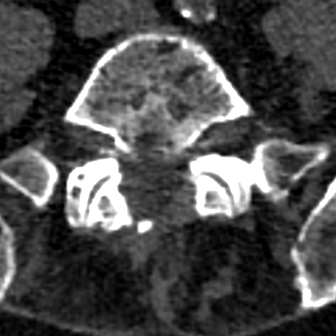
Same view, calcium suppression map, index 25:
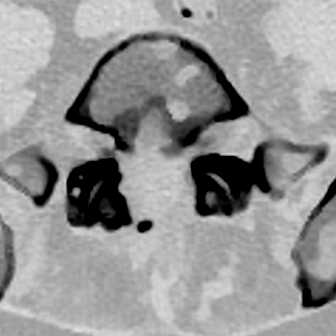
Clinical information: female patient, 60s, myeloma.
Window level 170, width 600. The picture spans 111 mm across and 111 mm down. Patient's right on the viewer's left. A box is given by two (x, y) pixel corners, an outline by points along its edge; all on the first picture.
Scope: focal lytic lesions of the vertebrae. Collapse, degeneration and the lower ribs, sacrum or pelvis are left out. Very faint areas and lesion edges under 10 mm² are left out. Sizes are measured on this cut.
Top picture: spine CT, axial close-up, conventional reconstruction; low-dose, no contrast.
The slice lies in the lumbar spine.
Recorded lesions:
| Finding | Size | Location |
|---|---|---|
| focal lytic lesion | 7 x 4 mm | (155, 43)-(175, 55) |
| focal lytic lesion | 8 x 6 mm | outline (173, 100) (187, 105) (191, 110) (181, 121) (169, 111) (169, 104) |
| focal lytic lesion | 10 x 4 mm | outline (189, 65) (197, 65) (199, 69) (181, 87) (177, 86) (175, 78) (178, 72) |